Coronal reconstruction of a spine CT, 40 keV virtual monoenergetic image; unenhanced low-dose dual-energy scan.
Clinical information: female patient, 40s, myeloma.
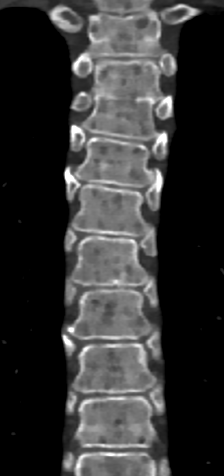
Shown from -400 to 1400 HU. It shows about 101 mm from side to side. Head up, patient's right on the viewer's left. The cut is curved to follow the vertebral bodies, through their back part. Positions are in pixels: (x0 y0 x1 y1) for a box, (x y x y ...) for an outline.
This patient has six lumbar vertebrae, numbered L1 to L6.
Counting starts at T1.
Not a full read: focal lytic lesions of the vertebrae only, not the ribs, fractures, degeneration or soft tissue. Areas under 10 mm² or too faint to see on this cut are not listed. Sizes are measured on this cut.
Levels shown: T1 to T11.
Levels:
T1: (94 0 151 11)
T2: (87 11 160 55)
T3: (94 61 161 102)
T4: (85 95 156 139)
T5: (76 137 151 186)
T6: (74 184 145 236)
T7: (72 237 146 285)
T8: (70 289 149 338)
T9: (74 344 153 392)
T10: (76 397 153 447)
T11: (74 453 155 475)
Spine lesions on this image:
| Label | Size on this cut | Position |
|---|---|---|
| osteolytic lesion | 6 x 4 mm | (135 18 147 27) |
| osteolytic lesion | 4 x 3 mm | (130 89 137 97) |
| osteolytic lesion | 4 x 3 mm | (99 147 107 154) |
| osteolytic lesion | 11 x 6 mm | (102 301 116 324) |